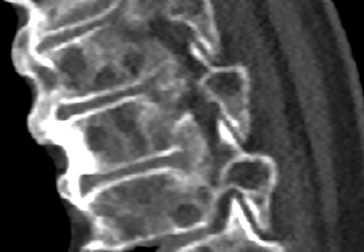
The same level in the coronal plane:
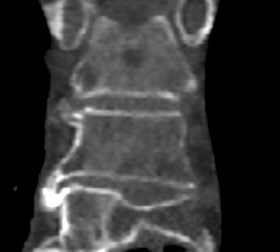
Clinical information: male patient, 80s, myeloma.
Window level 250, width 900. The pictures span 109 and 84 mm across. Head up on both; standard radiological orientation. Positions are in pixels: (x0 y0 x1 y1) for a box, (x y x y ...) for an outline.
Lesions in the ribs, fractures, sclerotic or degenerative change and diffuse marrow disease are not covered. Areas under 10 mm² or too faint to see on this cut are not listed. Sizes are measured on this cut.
Spine CT, one level in sagittal and coronal reformats, conventional reconstruction; unenhanced low-dose dual-energy scan.
Region: thoracic spine.
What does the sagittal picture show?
Lytic lesion, 8 x 4 mm, at (35 66 53 89). 12 x 8 mm lytic lesion, seen as 2 separate areas, of which the first was measured, (61 48 89 88) and (90 68 115 89). Lytic lesion, 7 x 5 mm, at (126 52 143 75). 8 x 5 mm lytic lesion, at (87 125 105 149). Lytic lesion, 14 x 6 mm, outline (119 108 125 109 134 117 138 133 144 140 142 148 137 148 132 138 116 124 113 111). Lytic lesion, 10 x 6 mm, at (116 216 144 237). Lytic lesion, 8 x 6 mm, at (173 204 199 225).
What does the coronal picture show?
6 x 4 mm lytic lesion, at (79 66 94 87). Lytic lesion, 8 x 6 mm, at (122 44 144 68). 6 x 4 mm lytic lesion, at (162 72 180 85). 10 x 5 mm lytic lesion, outline (82 147 88 153 81 168 63 172 63 165). Lytic lesion, 8 x 6 mm, at (155 155 178 176). 28 x 11 mm lytic lesion, outline (182 203 185 203 185 215 189 224 201 231 194 239 178 229 152 223 145 217 139 217 128 230 116 237 112 236 108 228 116 206 136 212 148 212).
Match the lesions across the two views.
The lesion at (126 52 143 75) (sagittal) is the one at (79 66 94 87) (coronal): 5 mm front to back, 5 mm side to side, 7 mm tall.
The lesion at (113 108 144 149) (sagittal) is the one at (63 147 88 173) (coronal): 9 mm front to back, 8 mm side to side, 12 mm tall.